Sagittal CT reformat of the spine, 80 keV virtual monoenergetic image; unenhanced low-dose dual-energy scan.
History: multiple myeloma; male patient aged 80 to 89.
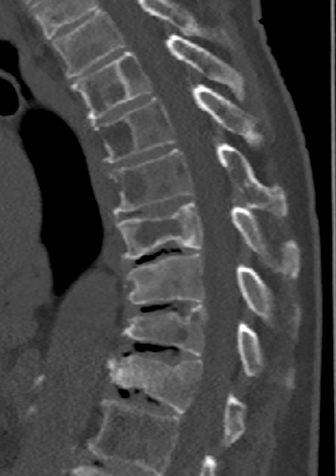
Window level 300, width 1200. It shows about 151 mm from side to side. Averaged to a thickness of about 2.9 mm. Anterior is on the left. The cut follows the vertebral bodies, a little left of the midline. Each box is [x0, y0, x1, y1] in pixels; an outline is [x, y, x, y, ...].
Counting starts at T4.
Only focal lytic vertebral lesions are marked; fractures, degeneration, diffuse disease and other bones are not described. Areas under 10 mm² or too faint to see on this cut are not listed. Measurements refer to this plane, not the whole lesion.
The image shows T4 to L2.
Lesions:
| Label | Size on this cut | Position |
|---|---|---|
| focal osteolytic lesion | 18 x 13 mm | [86, 82, 124, 111] |
| focal osteolytic lesion | 11 x 7 mm | [121, 57, 139, 78] |
| focal osteolytic lesion | 17 x 12 mm | [101, 121, 131, 156] |
| focal osteolytic lesion | 11 x 4 mm | [154, 105, 167, 126] |
| focal osteolytic lesion | 15 x 12 mm | [119, 171, 145, 201] |
| focal osteolytic lesion | 6 x 4 mm | [177, 162, 185, 174] |
| focal osteolytic lesion | 22 x 11 mm | [135, 220, 181, 244] |
| focal osteolytic lesion | 5 x 3 mm | [110, 434, 116, 444] |